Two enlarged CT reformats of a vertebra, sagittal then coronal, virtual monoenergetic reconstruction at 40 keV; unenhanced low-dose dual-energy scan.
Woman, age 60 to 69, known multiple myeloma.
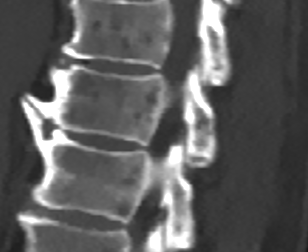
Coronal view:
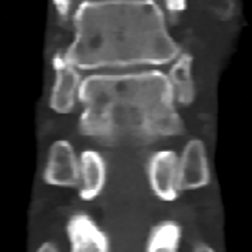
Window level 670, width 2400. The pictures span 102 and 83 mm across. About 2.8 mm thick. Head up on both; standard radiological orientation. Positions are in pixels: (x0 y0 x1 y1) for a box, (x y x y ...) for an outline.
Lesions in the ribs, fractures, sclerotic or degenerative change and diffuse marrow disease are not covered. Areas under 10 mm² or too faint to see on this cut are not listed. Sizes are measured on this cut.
The pictures show the thoracic spine.
The pictures are centered on T9. Neighbors in view: T8, T10 and T11.
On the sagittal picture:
- Focal lytic lesion, 5 x 3 mm, at (110 21 120 35).
- Focal lytic lesion, 4 x 4 mm, at (145 93 156 105).
- Focal lytic lesion, 6 x 5 mm, at (115 198 129 216).
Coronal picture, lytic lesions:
- Focal lytic lesion, 6 x 5 mm, at (87 34 101 50).
- Focal lytic lesion, 5 x 4 mm, at (96 93 109 105).
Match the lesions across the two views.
The lesion at (145 93 156 105) (sagittal) is the one at (96 93 109 105) (coronal): 4 mm front to back, 4 mm side to side, 4 mm tall.